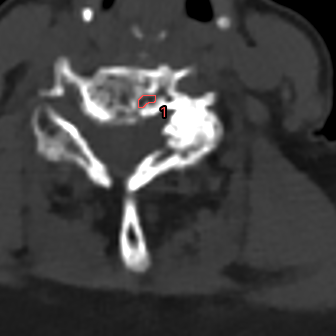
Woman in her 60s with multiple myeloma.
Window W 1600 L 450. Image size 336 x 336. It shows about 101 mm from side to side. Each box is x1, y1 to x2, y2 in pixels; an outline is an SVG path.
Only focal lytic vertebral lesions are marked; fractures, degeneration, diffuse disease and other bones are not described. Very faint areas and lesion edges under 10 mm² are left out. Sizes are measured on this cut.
Axial CT slice, enlarged on the vertebra, monoenergetic 40 keV image; non-contrast, dual-layer spectral CT.
Cervical spine.
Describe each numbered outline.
1. 0.6 x 0.3 cm focal lytic lesion, at x1=139 y1=96 x2=154 y2=106.